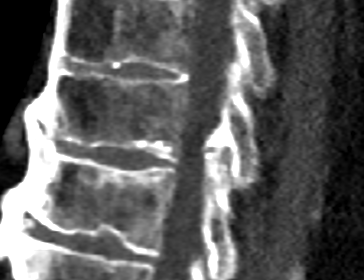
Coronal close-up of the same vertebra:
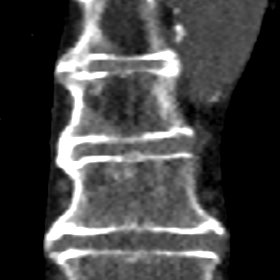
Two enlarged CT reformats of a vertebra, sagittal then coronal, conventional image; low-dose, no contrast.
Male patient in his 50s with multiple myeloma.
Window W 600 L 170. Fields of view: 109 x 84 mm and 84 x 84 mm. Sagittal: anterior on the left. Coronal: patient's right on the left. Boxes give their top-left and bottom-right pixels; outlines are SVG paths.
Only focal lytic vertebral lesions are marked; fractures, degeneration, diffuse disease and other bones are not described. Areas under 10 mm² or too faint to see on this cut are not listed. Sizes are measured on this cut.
Region: thoracic spine.
The pictures are centered on T10. Neighbors in view: T9, T11 and T12.
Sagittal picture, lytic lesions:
| Finding | Size | Location |
|---|---|---|
| osteolytic lesion | partly visible, attenuation near -20 HU | x1=68 y1=0 x2=112 y2=58 |
| osteolytic lesion | 17 by 12 mm, attenuation near -20 HU | x1=58 y1=77 x2=103 y2=129 |
| osteolytic lesion | 10 by 7 mm | x1=128 y1=111 x2=155 y2=138 |
| osteolytic lesion | 13 by 5 mm, attenuation near -10 HU | x1=55 y1=165 x2=77 y2=207 |
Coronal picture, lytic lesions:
| Label | Size on this cut | Position |
|---|---|---|
| osteolytic lesion | partly visible, attenuation near -30 HU | x1=98 y1=0 x2=146 y2=55 |
| osteolytic lesion | 18 by 14 mm, attenuation near -20 HU | outline M113 76L129 78L127 96L132 102L139 98L143 100L137 109L136 123L132 119V103H129L124 111L129 118L126 124L118 126L112 119H107L99 109L91 108L85 98L90 87L91 92L98 95L108 86Z |
| osteolytic lesion | 7 by 5 mm | x1=89 y1=165 x2=106 y2=187 |
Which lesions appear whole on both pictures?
Sagittal x1=58 y1=77 x2=103 y2=129 matches coronal x1=85 y1=76 x2=143 y2=126; AP 14 mm, transverse 18 mm, craniocaudal 16 mm.
Sagittal x1=55 y1=165 x2=77 y2=207 matches coronal x1=89 y1=165 x2=106 y2=187; AP 7 mm, transverse 5 mm, craniocaudal 13 mm.